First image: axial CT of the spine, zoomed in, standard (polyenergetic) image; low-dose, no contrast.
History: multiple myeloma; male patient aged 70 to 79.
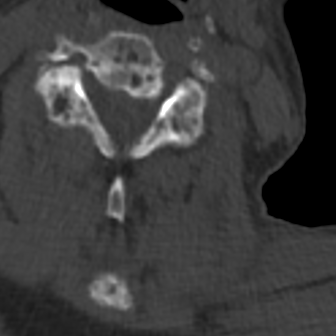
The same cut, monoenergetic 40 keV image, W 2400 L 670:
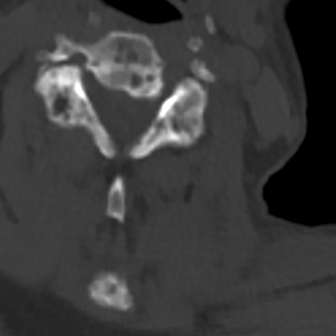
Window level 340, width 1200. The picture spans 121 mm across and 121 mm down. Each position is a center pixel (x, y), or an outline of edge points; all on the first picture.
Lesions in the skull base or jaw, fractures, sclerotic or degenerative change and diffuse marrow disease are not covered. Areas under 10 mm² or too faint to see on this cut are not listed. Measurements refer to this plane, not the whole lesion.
The slice lies in the cervical spine.
Levels in the slice: C4, C5, C6 and C7.
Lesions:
- Focal osteolytic lesion, 10 x 6 mm, at center (126, 49).
- Focal osteolytic lesion, 5 x 3 mm, at center (135, 81).
- Focal osteolytic lesion, 5 x 4 mm, at center (61, 105).